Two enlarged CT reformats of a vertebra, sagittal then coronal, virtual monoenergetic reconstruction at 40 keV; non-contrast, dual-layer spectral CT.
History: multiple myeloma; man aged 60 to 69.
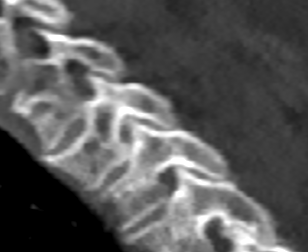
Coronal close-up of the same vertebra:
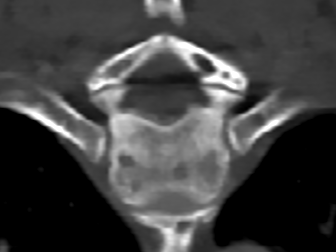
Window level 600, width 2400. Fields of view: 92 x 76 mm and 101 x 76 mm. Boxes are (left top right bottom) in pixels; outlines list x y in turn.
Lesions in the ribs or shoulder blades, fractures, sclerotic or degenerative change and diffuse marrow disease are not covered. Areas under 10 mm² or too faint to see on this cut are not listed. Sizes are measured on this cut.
Cervical and thoracic spine.
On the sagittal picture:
Partly visible lytic lesion, at (0 59 8 76). 5 by 3 mm lytic lesion, at (35 74 44 90). 5 by 3 mm lytic lesion, at (84 140 99 153). Lytic lesion, 6 by 3 mm, at (97 113 106 134).
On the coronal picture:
Lytic lesion, 5 by 3 mm, at (119 156 134 166). Lytic lesion, 5 by 4 mm, at (174 164 186 178). Lytic lesion, 8 by 6 mm, at (197 152 218 177). Lytic lesion, 5 by 3 mm, at (177 222 192 232).
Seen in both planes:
The lesion at (84 140 99 153) (sagittal) is the one at (119 156 134 166) (coronal).